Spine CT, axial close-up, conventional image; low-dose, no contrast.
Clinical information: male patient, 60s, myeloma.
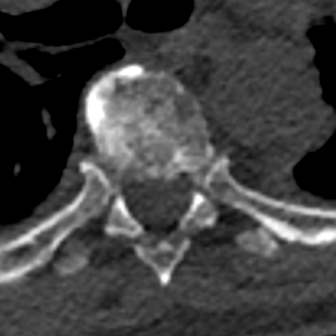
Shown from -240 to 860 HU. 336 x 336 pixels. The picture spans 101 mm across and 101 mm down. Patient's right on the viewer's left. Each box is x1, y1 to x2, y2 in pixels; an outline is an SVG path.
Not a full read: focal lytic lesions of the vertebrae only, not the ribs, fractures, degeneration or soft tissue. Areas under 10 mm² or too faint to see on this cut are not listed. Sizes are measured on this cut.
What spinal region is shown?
The slice lies in the thoracic spine.
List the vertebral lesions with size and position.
Lytic lesion, 9 by 6 mm, at x1=174 y1=94 x2=192 y2=122.